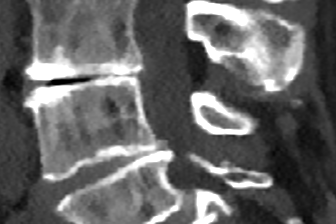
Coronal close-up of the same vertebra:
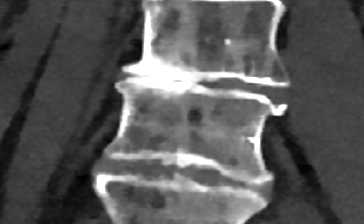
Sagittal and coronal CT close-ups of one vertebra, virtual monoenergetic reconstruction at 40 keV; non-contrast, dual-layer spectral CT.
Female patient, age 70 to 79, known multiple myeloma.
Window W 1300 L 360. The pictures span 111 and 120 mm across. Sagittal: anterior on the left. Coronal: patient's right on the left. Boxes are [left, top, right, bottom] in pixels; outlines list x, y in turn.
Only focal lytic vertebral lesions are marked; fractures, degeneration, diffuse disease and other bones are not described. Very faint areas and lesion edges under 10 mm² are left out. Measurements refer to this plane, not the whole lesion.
The pictures show the lumbar spine.
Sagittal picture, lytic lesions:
| Label | Size on this cut | Position |
|---|---|---|
| osteolytic lesion | 1.6 x 0.5 cm | [111, 7, 127, 55] |
| osteolytic lesion | 0.7 x 0.4 cm | [105, 97, 119, 115] |
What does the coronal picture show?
| Finding | Size | Location |
|---|---|---|
| osteolytic lesion | 0.8 x 0.5 cm | [162, 10, 178, 32] |
| osteolytic lesion | 2.0 x 1.0 cm | [195, 3, 226, 60] |
| osteolytic lesion | 0.6 x 0.4 cm | [188, 108, 201, 124] |
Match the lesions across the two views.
Sagittal [111, 7, 127, 55] matches coronal [195, 3, 226, 60]; AP 5 mm, transverse 10 mm, craniocaudal 19 mm.
The lesion at [105, 97, 119, 115] (sagittal) is the one at [188, 108, 201, 124] (coronal): 5 mm front to back, 4 mm side to side, 6 mm tall.